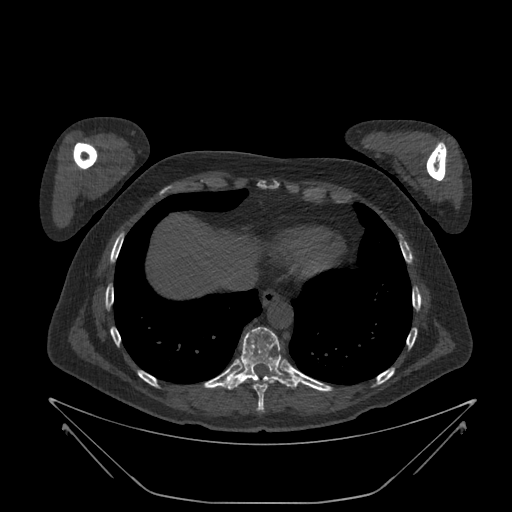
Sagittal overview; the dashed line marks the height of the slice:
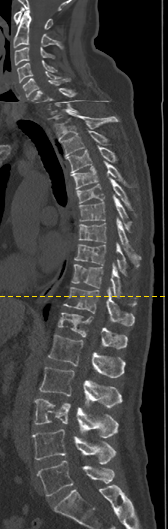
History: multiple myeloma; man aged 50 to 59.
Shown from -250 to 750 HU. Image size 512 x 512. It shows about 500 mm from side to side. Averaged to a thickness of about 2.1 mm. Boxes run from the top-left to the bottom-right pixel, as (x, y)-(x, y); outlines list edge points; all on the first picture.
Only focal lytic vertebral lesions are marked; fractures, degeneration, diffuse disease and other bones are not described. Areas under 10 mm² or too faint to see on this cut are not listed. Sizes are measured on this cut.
First image: CT, axial slice, full field of view, standard (polyenergetic) image; non-contrast, dual-layer spectral CT.
Levels in the slice: T10 and T11.
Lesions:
- Osteolytic lesion, 6 by 3 mm, at (247, 338)-(249, 343).
- Osteolytic lesion, 10 by 5 mm, seen as 2 separate areas, of which the first was measured, (253, 346)-(258, 355) and (254, 334)-(259, 343).
- Osteolytic lesion, 7 by 6 mm, at (263, 334)-(269, 339).
- Osteolytic lesion, 13 by 10 mm, at (269, 345)-(279, 357).